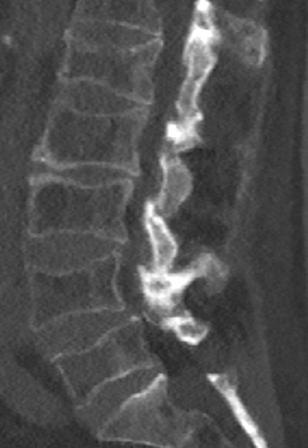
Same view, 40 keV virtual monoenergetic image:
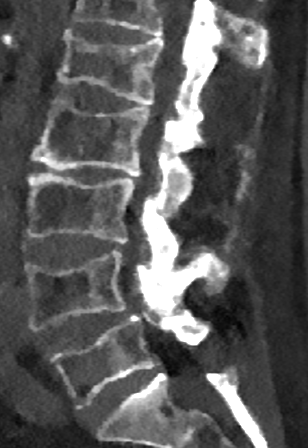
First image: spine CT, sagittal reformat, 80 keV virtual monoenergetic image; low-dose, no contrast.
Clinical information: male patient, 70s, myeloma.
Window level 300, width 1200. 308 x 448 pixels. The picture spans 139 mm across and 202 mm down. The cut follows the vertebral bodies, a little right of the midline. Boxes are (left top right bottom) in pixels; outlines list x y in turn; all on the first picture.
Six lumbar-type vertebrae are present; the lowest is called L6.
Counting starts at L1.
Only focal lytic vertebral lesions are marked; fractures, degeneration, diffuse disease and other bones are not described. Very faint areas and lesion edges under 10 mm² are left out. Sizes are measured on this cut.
The image shows L1 to L6.
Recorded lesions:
[{"label": "osteolytic lesion", "size": "partly visible", "location": "outline (111 0 121 0 125 3 132 2 136 5 136 8 127 10 122 9 120 11 124 13 123 15 119 18 113 17 111 16 113 10 109 8)"},
{"label": "osteolytic lesion", "size": "28 mm", "location": "seen as 2 separate areas, of which the first was measured, outline (53 185 66 189 68 194 74 190 89 197 79 214 78 209 74 209 75 217 72 217 69 212 63 212 60 218 62 222 57 228 48 226 38 230 36 222 41 215 37 211 37 196 42 189) and outline (116 185 119 186 119 193 114 196 116 199 112 203 116 208 115 217 112 220 116 222 116 225 105 227 102 223 102 213 104 209 99 206 102 203 98 197 102 194 102 190 109 189)"},
{"label": "osteolytic lesion", "size": "20 mm", "location": "outline (55 277 63 279 66 281 67 285 64 294 62 293 58 299 59 307 56 309 57 312 43 318 44 312 39 307 37 301 52 293)"},
{"label": "osteolytic lesion", "size": "18 mm", "location": "outline (110 264 114 265 112 274 110 276 105 275 104 277 110 279 110 285 107 287 111 290 115 301 112 303 98 292 98 287 100 285 99 270)"},
{"label": "osteolytic lesion", "size": "7 mm", "location": "(76 386 90 396)"},
{"label": "osteolytic lesion", "size": "13 mm", "location": "(122 338 146 362)"}]